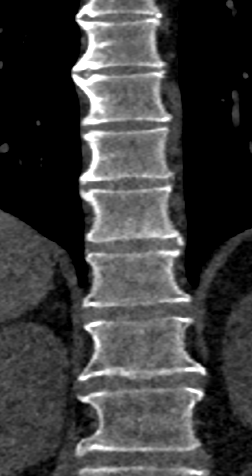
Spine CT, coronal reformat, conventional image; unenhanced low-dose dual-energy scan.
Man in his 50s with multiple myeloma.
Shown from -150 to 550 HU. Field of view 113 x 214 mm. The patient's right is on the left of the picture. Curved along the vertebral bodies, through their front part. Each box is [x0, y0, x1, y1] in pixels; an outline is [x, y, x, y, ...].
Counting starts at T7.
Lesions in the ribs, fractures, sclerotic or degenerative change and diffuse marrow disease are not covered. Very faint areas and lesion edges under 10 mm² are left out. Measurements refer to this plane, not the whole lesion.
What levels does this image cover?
The image shows T7 to L3.
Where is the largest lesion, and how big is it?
No lytic lesion was outlined on this cut.